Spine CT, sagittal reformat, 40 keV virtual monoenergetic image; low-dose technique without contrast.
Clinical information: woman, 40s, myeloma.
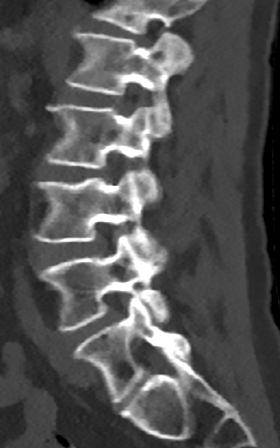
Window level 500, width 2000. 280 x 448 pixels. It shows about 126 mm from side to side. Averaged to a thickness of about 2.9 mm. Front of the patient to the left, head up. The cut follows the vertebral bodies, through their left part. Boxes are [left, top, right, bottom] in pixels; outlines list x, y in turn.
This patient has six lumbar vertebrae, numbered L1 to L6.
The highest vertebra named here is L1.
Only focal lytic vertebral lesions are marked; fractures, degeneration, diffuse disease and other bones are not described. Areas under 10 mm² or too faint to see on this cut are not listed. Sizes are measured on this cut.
The image shows L1 to L6.
Levels:
L1: [93, 0, 205, 51]; L2: [65, 33, 180, 135]; L3: [46, 105, 157, 193]; L4: [35, 171, 153, 248]; L5: [39, 235, 166, 330]; L6: [74, 296, 190, 401]
Lesions:
Focal osteolytic lesion, 8 x 4 mm, seen as 2 separate areas, of which the first was measured, [90, 127, 101, 143] and [106, 130, 117, 139]. Focal osteolytic lesion, 8 x 6 mm, at [61, 202, 79, 214]. 9 x 7 mm focal osteolytic lesion, at [117, 360, 133, 379].
In all, three focal osteolytic lesions on this image.